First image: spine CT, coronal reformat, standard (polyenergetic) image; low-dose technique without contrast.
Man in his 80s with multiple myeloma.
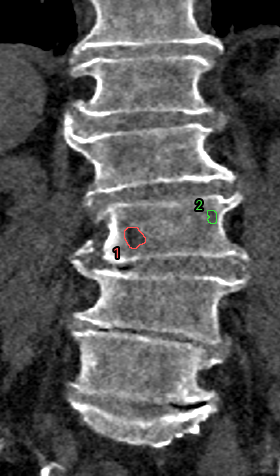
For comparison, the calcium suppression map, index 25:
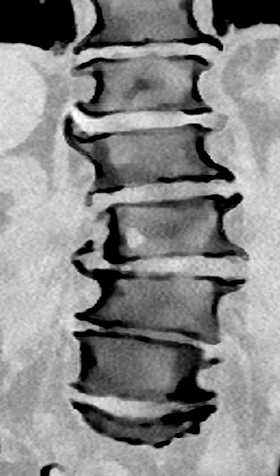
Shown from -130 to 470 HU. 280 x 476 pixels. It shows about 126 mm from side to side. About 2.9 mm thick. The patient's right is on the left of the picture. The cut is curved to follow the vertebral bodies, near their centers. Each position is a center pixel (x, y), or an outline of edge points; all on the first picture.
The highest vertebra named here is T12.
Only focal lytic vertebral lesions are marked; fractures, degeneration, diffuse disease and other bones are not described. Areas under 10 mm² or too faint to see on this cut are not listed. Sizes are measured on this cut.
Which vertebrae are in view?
Vertebrae in view: T12 to L5.
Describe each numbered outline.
1. Focal osteolytic lesion, 10 by 8 mm, at center (134, 237); about 0 HU inside.
2. Focal osteolytic lesion, 6 by 3 mm, at center (211, 216).